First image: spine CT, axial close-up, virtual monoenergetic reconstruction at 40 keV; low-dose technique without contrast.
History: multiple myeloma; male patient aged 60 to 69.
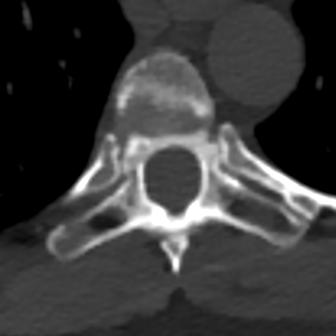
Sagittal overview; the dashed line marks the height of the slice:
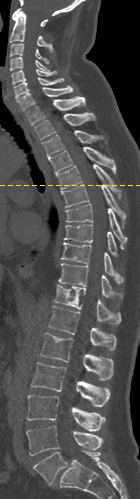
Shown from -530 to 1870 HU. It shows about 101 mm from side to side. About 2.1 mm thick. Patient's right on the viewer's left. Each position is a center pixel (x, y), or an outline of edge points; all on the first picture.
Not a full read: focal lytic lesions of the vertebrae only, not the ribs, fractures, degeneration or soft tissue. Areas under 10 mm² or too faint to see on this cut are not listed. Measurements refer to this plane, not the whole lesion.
Levels in the slice: T5 and T6.
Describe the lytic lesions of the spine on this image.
No lytic lesion was outlined on this cut.